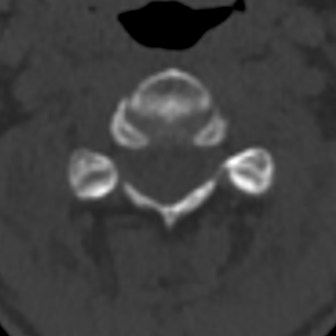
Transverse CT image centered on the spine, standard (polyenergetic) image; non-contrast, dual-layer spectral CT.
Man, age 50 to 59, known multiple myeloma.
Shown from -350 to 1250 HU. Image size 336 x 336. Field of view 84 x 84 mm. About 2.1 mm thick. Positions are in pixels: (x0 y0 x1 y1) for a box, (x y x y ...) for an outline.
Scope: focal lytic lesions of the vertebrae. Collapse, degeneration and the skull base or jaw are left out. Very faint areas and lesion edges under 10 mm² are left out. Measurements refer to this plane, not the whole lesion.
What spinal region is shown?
The slice lies in the cervical spine.
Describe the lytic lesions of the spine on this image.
No lytic lesion was outlined on this cut.